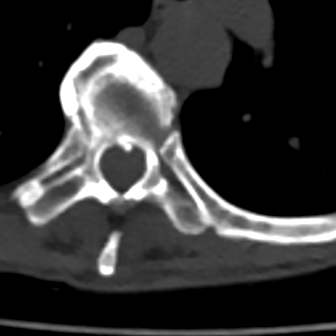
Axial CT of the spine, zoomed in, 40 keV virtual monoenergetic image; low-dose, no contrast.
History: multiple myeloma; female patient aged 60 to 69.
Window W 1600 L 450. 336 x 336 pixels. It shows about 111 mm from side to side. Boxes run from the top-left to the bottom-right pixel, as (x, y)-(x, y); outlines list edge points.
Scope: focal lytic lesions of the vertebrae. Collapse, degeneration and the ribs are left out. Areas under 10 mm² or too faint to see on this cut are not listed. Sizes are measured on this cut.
The slice lies in the thoracic spine.
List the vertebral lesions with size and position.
No lytic lesion was outlined on this cut.